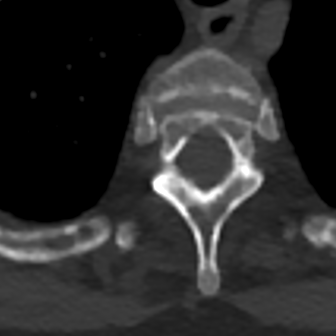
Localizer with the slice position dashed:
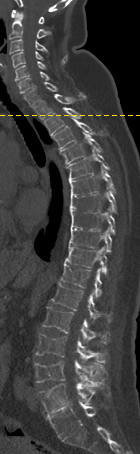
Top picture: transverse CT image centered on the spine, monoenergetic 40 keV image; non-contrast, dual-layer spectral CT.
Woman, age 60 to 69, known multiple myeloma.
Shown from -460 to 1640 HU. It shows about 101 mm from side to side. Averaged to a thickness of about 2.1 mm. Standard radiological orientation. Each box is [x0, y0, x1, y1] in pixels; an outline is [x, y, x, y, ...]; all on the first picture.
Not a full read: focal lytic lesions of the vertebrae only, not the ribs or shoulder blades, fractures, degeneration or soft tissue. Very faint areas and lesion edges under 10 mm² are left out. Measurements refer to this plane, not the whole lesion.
The slice cuts parts of T1 and T2.
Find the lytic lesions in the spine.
No lytic lesion is recorded on this cut.